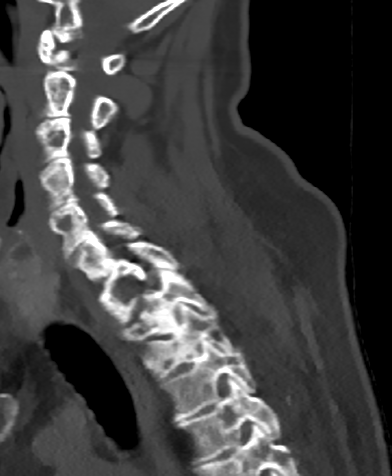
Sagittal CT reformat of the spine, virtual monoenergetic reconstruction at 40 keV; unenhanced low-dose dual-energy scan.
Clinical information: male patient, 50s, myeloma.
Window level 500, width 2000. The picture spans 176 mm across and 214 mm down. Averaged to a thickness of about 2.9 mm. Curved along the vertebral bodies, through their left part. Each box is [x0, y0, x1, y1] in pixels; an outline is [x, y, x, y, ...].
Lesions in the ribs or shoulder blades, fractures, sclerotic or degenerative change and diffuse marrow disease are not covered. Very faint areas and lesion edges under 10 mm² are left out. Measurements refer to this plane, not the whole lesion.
Levels shown: C1 to T5.
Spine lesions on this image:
[{"label": "focal lytic lesion", "size": "9 by 4 mm", "location": "[51, 131, 64, 146]"},
{"label": "focal lytic lesion", "size": "8 by 6 mm", "location": "[58, 215, 70, 231]"},
{"label": "focal lytic lesion", "size": "7 by 3 mm", "location": "[86, 247, 93, 262]"},
{"label": "focal lytic lesion", "size": "4 by 3 mm", "location": "[204, 384, 211, 392]"},
{"label": "focal lytic lesion", "size": "12 by 5 mm", "location": "[200, 427, 222, 442]"},
{"label": "focal lytic lesion", "size": "9 by 7 mm", "location": "[219, 406, 235, 425]"}]